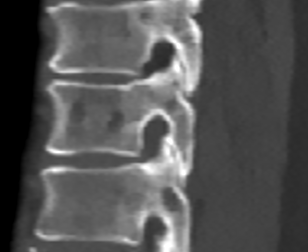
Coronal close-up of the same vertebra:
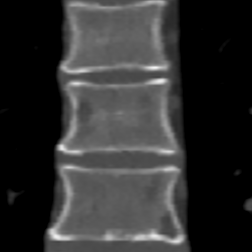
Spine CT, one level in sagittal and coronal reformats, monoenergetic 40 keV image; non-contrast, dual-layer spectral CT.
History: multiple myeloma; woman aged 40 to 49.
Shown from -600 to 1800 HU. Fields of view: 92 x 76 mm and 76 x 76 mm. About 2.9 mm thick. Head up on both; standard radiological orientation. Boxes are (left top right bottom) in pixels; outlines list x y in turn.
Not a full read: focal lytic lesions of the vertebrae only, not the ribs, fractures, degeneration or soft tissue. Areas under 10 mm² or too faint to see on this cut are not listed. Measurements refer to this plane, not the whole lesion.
The pictures show the thoracic spine.
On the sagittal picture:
[{"label": "focal lytic lesion", "size": "6 x 3 mm", "location": "(83 42 100 52)"},
{"label": "focal lytic lesion", "size": "8 x 4 mm", "location": "(70 100 85 124)"},
{"label": "focal lytic lesion", "size": "8 x 5 mm", "location": "(107 107 123 132)"}]
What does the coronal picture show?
[{"label": "focal lytic lesion", "size": "7 x 5 mm", "location": "(76 99 92 123)"},
{"label": "focal lytic lesion", "size": "8 x 4 mm", "location": "(161 213 176 237)"}]
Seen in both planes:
The lesion at (70 100 85 124) (sagittal) is the one at (76 99 92 123) (coronal): 5 mm front to back, 5 mm side to side, 7 mm tall.